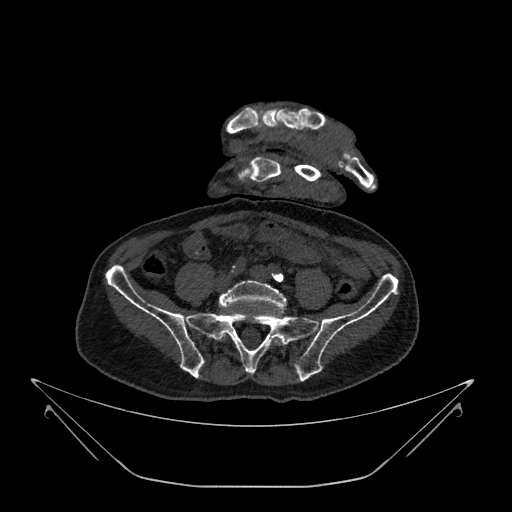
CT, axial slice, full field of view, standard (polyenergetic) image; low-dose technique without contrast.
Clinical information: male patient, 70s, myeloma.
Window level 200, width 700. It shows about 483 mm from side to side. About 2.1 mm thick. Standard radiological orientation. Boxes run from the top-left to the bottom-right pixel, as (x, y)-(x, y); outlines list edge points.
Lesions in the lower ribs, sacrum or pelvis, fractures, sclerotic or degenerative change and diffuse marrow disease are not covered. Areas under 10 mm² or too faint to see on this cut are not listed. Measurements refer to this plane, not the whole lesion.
Lumbar spine.
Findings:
No lytic lesion is recorded on this cut.